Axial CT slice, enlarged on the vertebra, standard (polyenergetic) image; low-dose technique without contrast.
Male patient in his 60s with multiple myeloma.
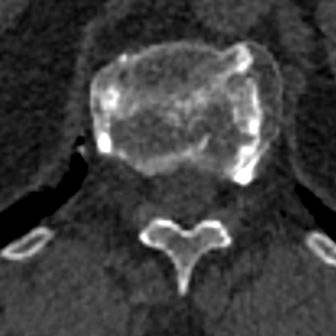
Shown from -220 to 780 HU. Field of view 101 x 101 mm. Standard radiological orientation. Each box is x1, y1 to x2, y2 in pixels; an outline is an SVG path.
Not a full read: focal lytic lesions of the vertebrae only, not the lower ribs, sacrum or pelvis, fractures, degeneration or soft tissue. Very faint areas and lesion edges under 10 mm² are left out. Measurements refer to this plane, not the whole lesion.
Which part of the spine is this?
The slice lies in the thoracic and lumbar spine.
Levels in the slice: T12 and L1.
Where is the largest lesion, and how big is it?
Lytic lesion, 21 x 12 mm, outline M186 49L194 52V72L202 81L199 86L187 83L182 88L179 84L168 93L160 87L154 90L136 88L133 69L144 58L172 55Z; mean about 60 HU.